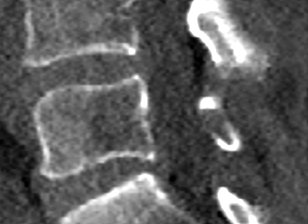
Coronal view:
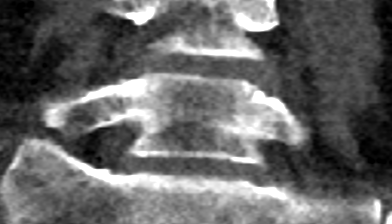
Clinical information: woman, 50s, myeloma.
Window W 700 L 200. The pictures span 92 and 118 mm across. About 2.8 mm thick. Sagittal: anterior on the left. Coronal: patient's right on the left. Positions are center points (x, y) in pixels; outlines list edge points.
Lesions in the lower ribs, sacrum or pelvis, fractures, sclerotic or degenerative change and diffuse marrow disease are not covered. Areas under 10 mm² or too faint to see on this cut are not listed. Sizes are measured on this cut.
Two enlarged CT reformats of a vertebra, sagittal then coronal, conventional reconstruction; unenhanced low-dose dual-energy scan.
Region: lumbar spine.
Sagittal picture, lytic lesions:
20 x 11 mm focal osteolytic lesion, at center (120, 131).
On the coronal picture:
- 17 x 9 mm focal osteolytic lesion, at center (187, 135).
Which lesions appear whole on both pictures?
Sagittal center (120, 131) matches coronal center (187, 135); AP 18 mm, transverse 16 mm, craniocaudal 12 mm.